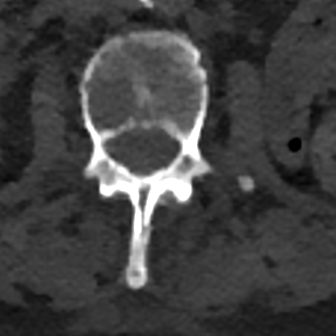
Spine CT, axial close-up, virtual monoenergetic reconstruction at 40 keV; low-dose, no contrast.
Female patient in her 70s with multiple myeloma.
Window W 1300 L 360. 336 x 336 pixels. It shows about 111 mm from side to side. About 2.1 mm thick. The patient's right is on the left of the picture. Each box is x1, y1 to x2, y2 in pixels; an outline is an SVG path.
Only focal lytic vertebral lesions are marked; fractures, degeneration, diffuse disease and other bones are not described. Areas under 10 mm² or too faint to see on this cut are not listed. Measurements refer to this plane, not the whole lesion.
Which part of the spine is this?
Region: lumbar spine.
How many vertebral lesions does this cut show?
One focal osteolytic lesion.
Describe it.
2.3 x 1.6 cm focal osteolytic lesion, at x1=88 y1=79 x2=149 y2=128.